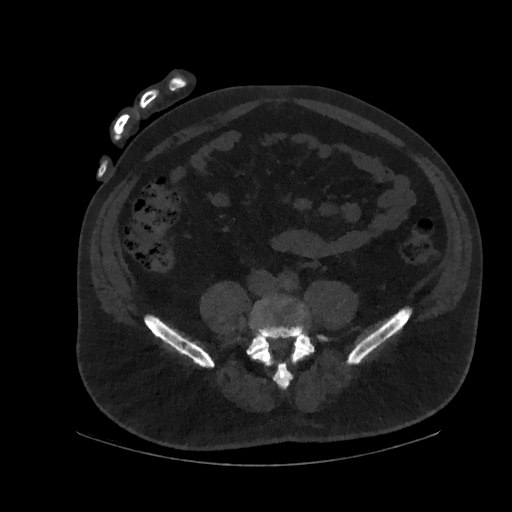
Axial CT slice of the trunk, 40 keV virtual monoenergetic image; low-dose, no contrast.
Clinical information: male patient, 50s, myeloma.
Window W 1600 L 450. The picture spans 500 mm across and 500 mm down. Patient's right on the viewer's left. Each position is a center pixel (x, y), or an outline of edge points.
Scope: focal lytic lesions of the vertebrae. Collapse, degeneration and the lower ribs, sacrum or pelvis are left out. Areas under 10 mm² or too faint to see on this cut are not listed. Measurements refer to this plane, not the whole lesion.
Lumbar spine.
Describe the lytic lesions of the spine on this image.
No lytic lesion is recorded on this cut.